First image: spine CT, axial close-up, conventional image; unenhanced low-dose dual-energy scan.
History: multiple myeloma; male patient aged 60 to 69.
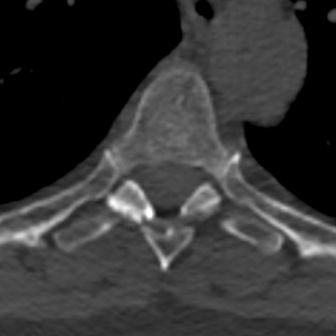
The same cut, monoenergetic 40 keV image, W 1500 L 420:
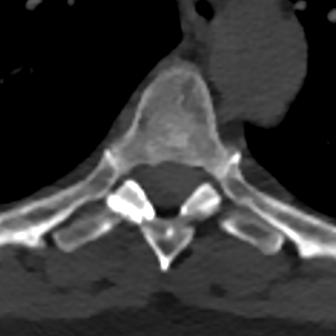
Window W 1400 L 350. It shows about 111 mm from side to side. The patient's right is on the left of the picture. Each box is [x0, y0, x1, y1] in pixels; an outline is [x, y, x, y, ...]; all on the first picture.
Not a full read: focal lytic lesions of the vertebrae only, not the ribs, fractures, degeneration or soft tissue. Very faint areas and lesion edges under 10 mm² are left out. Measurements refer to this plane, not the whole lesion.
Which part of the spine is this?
Region: thoracic spine.
The slice cuts parts of T5 and T6.
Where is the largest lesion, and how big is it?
Focal osteolytic lesion, 10 by 4 mm, at [181, 78, 194, 105].
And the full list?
- Focal osteolytic lesion, 5 by 3 mm, at [138, 115, 148, 130].
- Focal osteolytic lesion, 10 by 4 mm, at [181, 78, 194, 105].